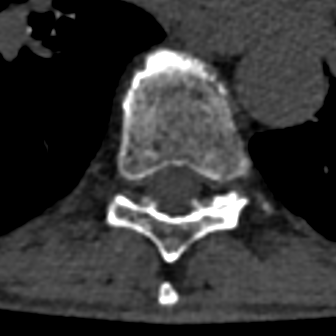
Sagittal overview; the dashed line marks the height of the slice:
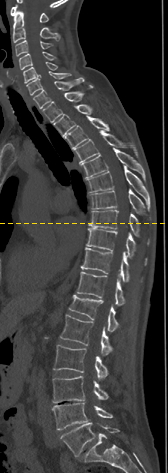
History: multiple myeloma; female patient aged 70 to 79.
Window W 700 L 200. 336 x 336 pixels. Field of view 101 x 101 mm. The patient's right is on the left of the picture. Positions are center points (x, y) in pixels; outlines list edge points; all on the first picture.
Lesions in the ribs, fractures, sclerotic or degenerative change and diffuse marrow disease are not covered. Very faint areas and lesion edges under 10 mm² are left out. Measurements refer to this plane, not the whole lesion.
First image: axial CT slice, enlarged on the vertebra, standard (polyenergetic) image; low-dose, no contrast.
Level: T8.
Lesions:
5 mm lytic lesion, at center (196, 94).
In all, one lytic lesion on this image.